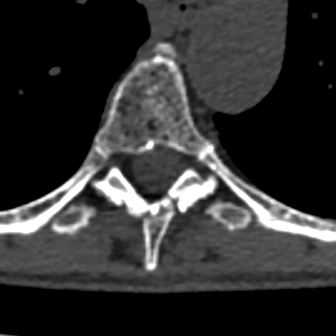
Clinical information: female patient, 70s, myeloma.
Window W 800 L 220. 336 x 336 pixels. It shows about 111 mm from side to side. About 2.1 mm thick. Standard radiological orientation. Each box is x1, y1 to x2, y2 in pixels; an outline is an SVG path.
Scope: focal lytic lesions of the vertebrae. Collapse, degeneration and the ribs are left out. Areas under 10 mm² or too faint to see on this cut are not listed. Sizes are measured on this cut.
Axial CT slice, enlarged on the vertebra, conventional reconstruction; low-dose technique without contrast.
The slice lies in the thoracic spine.
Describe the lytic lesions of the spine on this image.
Osteolytic lesion, 6 by 4 mm, at x1=118 y1=99 x2=130 y2=115. Osteolytic lesion, 4 by 3 mm, at x1=123 y1=125 x2=135 y2=136.
In all, two osteolytic lesions on this image.